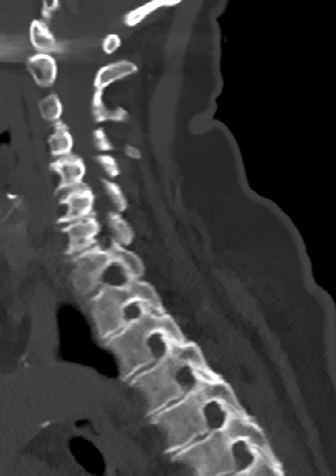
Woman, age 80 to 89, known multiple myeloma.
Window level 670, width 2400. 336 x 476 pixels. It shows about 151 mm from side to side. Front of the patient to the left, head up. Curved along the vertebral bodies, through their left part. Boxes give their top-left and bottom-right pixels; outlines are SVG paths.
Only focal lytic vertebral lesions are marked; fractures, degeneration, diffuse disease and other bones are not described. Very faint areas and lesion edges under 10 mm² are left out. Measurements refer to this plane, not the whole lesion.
Sagittal reconstruction of a spine CT, monoenergetic 40 keV image; unenhanced low-dose dual-energy scan.
Levels shown: C1 to T7.
Recorded lesions:
| Label | Size on this cut | Position |
|---|---|---|
| focal osteolytic lesion | 6 x 4 mm | x1=41 y1=98 x2=52 y2=110 |